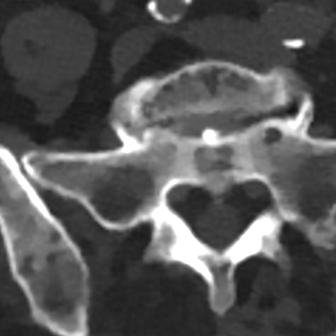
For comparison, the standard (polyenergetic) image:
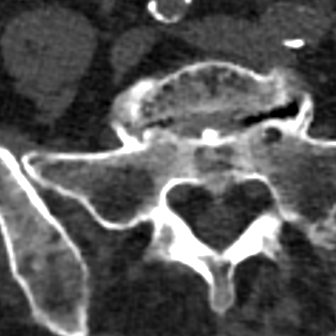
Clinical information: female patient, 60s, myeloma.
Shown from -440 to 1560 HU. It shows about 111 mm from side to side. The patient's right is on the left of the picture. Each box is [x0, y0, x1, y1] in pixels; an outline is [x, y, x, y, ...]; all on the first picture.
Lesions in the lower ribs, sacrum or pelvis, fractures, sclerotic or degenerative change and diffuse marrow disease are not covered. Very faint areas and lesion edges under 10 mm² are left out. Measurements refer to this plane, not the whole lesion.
Top picture: axial CT of the spine, zoomed in, 40 keV virtual monoenergetic image; unenhanced low-dose dual-energy scan.
Region: lumbar spine.
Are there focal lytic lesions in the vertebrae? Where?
- 8 mm osteolytic lesion, in 2 parts (size of the first), [200, 68, 221, 92] and [229, 74, 244, 87].